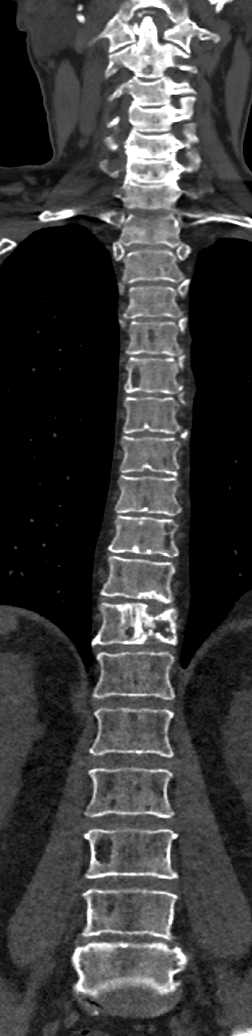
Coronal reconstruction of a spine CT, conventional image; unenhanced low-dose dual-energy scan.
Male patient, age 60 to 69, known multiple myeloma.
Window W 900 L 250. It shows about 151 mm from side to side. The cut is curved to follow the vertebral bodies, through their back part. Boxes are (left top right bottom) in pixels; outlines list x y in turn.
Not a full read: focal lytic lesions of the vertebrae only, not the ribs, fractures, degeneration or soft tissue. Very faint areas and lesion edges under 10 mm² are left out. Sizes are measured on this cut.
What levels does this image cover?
Levels shown: C1 to L5.
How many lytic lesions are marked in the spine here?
Twelve focal osteolytic lesions.
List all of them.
Focal osteolytic lesion, 0.9 x 0.5 cm, at (147 329 155 342).
Focal osteolytic lesion, 1.2 x 0.6 cm, at (131 367 140 386).
Focal osteolytic lesion, 0.8 x 0.5 cm, at (162 456 171 466).
Focal osteolytic lesion, 0.9 x 0.4 cm, seen as 2 separate areas, of which the first was measured, (164 535 171 548) and (165 524 174 531).
Focal osteolytic lesion, 1.0 x 0.8 cm, seen as 2 separate areas, of which the first was measured, (155 622 170 636) and (125 627 132 635).
Focal osteolytic lesion, 0.6 x 0.4 cm, at (129 713 137 720).
Focal osteolytic lesion, 0.6 x 0.3 cm, at (157 729 162 738).
Focal osteolytic lesion, 0.6 x 0.3 cm, at (110 800 115 809).
Focal osteolytic lesion, 1.5 x 1.0 cm, outline (100 839 110 840 111 843 109 847 109 861 99 860 96 856 97 852 95 849).
Focal osteolytic lesion, 0.9 x 0.6 cm, at (149 834 161 844).
Focal osteolytic lesion, 1.2 x 0.6 cm, at (105 894 115 913).
Focal osteolytic lesion, 0.6 x 0.3 cm, at (124 902 133 907).